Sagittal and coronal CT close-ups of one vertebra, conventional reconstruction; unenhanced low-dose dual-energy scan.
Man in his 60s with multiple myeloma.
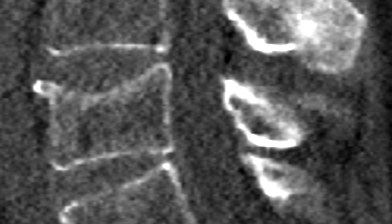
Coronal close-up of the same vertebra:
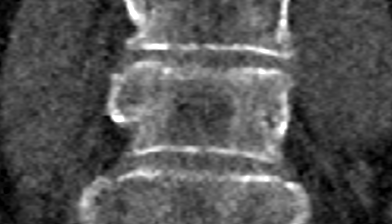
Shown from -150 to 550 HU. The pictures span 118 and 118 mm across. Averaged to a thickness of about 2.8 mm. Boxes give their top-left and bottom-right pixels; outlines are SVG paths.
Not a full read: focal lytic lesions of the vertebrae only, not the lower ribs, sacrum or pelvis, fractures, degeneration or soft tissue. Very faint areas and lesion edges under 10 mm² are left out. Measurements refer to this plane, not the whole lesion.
The pictures show the lumbar spine.
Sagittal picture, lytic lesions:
[{"label": "lytic lesion", "size": "18 x 11 mm", "location": "x1=114 y1=92 x2=162 y2=137", "density": "mean about 30 HU"},
{"label": "lytic lesion", "size": "partly visible", "location": "x1=143 y1=194 x2=184 y2=223", "density": "mean about 30 HU"}]
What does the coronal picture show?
[{"label": "lytic lesion", "size": "partly visible", "location": "x1=256 y1=0 x2=280 y2=15"},
{"label": "lytic lesion", "size": "21 x 15 mm", "location": "x1=168 y1=92 x2=233 y2=143", "density": "mean about 30 HU"},
{"label": "lytic lesion", "size": "4 x 3 mm", "location": "x1=114 y1=200 x2=126 y2=211"},
{"label": "lytic lesion", "size": "15 x 6 mm", "location": "outline M196 197L204 201L203 207L213 206L214 212L219 216L202 217L194 211L171 209L172 206H193Z"}]
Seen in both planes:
The lesion at x1=114 y1=92 x2=162 y2=137 (sagittal) is the one at x1=168 y1=92 x2=233 y2=143 (coronal): 14 mm front to back, 20 mm side to side, 15 mm tall.